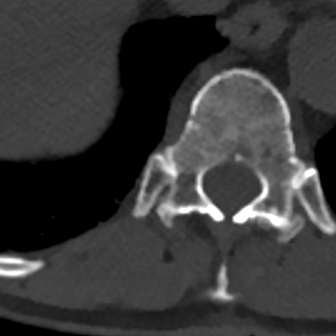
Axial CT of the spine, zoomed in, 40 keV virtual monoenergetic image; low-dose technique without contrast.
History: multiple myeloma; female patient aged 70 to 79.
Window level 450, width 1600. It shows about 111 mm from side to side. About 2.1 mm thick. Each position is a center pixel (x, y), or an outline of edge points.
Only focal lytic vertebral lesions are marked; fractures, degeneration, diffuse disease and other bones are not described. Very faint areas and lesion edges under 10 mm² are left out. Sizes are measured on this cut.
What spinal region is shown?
Thoracic spine.
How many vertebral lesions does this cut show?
One lytic lesion.
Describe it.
Lytic lesion, 11 by 5 mm, at center (184, 187).